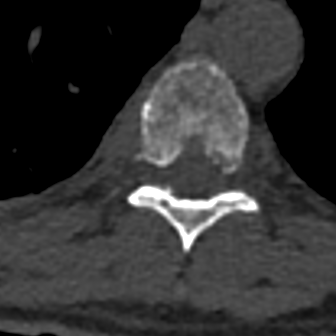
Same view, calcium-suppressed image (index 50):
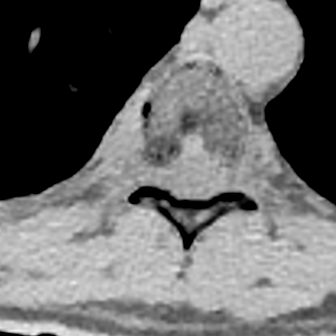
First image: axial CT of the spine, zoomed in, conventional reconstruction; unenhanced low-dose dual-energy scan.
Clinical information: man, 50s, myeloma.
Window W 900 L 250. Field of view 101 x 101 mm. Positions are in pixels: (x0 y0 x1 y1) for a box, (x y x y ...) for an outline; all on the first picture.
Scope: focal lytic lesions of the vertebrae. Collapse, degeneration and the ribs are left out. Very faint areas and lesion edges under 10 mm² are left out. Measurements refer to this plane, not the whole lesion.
The slice lies in the thoracic spine.
Recorded lesions:
Lytic lesion, 0.7 x 0.4 cm, at (180 89 198 107). 0.6 x 0.5 cm lytic lesion, at (183 135 202 150).
In all, two lytic lesions on this image.